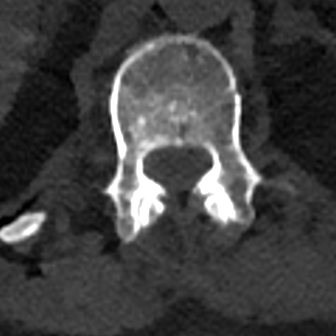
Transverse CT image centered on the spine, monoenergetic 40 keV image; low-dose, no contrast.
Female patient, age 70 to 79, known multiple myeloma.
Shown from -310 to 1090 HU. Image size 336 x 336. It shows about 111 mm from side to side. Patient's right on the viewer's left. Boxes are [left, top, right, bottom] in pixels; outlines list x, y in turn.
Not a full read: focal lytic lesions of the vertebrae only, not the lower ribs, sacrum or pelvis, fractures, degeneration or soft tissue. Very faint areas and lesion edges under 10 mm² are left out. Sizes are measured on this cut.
The slice lies in the thoracic and lumbar spine.
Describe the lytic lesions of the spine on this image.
1.3 x 1.0 cm focal osteolytic lesion, outline [188, 44, 202, 48, 205, 55, 214, 56, 220, 62, 219, 66, 208, 73, 204, 66, 204, 59, 198, 55, 196, 57, 203, 77, 194, 82, 196, 65, 188, 56, 186, 46].
In all, one focal osteolytic lesion on this image.